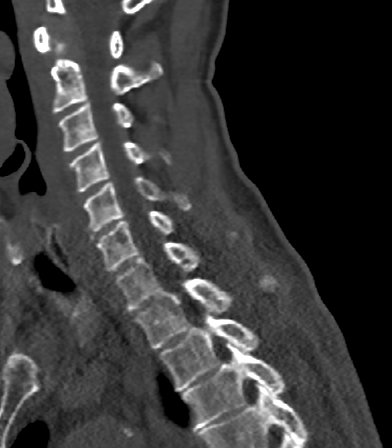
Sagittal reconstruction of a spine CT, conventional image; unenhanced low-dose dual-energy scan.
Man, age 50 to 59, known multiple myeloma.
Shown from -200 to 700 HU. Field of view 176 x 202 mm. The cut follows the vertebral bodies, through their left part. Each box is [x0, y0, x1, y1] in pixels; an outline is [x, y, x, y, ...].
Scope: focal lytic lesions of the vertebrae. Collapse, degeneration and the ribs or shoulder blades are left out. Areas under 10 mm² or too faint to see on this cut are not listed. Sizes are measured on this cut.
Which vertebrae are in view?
Vertebrae in view: C1 to T5.
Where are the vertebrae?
C1: [33, 28, 122, 57]; C2: [50, 60, 162, 111]; C3: [60, 103, 132, 150]; C4: [70, 142, 170, 190]; C5: [84, 177, 190, 230]; C6: [96, 212, 172, 270]; C7: [117, 242, 197, 310]; T1: [135, 279, 274, 348]; T2: [161, 317, 257, 389]; T3: [183, 348, 284, 427]; T4: [200, 386, 306, 447]; T5: [279, 433, 300, 447]
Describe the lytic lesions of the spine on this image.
- Lytic lesion, 5 x 3 mm, at [60, 73, 68, 82].
- Lytic lesion, 7 x 5 mm, at [115, 230, 126, 244].
- Lytic lesion, 12 x 5 mm, at [157, 297, 178, 314].
- Lytic lesion, 10 x 4 mm, at [172, 354, 185, 375].
- Lytic lesion, 7 x 5 mm, at [224, 432, 235, 445].